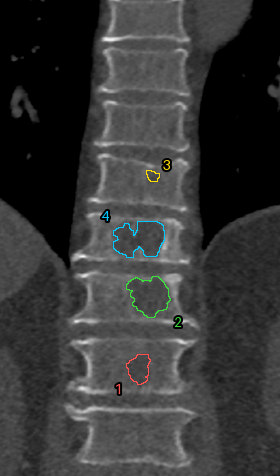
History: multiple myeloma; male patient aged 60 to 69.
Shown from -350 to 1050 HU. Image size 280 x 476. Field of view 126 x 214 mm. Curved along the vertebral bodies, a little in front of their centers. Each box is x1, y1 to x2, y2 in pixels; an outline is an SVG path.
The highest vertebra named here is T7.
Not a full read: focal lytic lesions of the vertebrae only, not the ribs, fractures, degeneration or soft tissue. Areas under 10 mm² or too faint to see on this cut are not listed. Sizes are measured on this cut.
Coronal reconstruction of a spine CT, standard (polyenergetic) image; non-contrast, dual-layer spectral CT.
The image shows T7 to L2.
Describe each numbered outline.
1. 14 x 10 mm focal osteolytic lesion, at x1=127 y1=355 x2=149 y2=383.
2. Focal osteolytic lesion, 20 x 16 mm, at x1=127 y1=277 x2=169 y2=316.
3. Focal osteolytic lesion, 6 x 4 mm, at x1=147 y1=171 x2=158 y2=180.
4. 24 x 16 mm focal osteolytic lesion, outline M138 222H156L162 226L163 239L155 255H146L139 245L132 251V256H127L114 247V242L119 239L114 231L123 228L127 224L134 236L138 230Z.